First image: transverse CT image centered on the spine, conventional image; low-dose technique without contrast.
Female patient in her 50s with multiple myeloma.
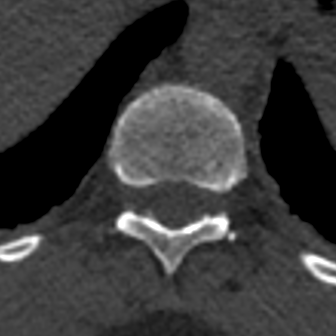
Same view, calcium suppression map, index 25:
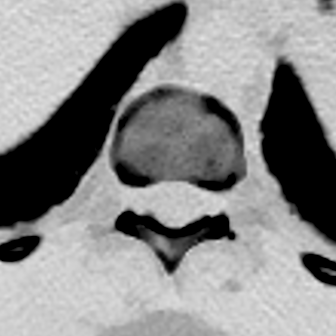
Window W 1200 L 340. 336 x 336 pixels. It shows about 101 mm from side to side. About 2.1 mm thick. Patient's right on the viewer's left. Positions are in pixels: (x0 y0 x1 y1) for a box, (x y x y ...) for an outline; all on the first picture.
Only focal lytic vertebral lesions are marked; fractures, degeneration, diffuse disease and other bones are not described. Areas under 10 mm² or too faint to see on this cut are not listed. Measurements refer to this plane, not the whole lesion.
The slice lies in the thoracic spine.
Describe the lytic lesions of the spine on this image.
No lytic lesion was outlined on this cut.